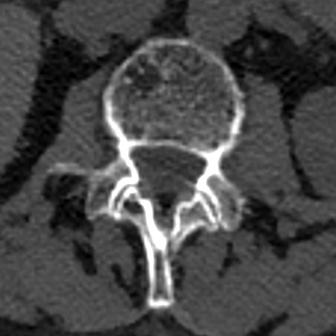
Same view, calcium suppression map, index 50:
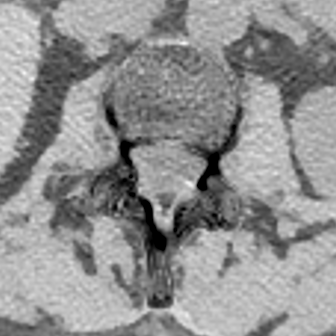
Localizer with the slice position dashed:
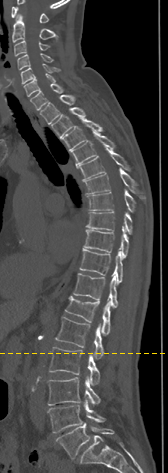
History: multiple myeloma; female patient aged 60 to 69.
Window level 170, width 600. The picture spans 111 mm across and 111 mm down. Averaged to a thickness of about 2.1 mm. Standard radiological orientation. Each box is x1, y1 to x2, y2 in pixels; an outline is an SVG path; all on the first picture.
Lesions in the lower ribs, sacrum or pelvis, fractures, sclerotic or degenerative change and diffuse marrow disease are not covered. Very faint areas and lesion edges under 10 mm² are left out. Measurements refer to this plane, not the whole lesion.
First image: axial CT slice, enlarged on the vertebra, 80 keV virtual monoenergetic image; low-dose technique without contrast.
The slice cuts parts of L1 and L2.
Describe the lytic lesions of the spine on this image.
Osteolytic lesion, 1.7 x 1.0 cm, in 2 parts (size of the first), outline M139 57H145L147 62L158 70L164 81L177 82H161L148 91L136 88L126 71L130 66L138 65Z and x1=156 y1=48 x2=171 y2=61. Osteolytic lesion, 0.4 x 0.4 cm, at x1=132 y1=125 x2=143 y2=136.
Total: two osteolytic lesions. The largest measures 1.7 x 1.0 cm.